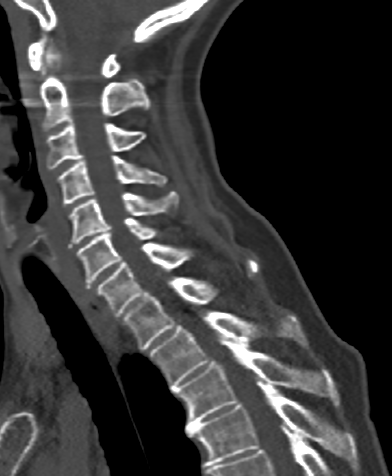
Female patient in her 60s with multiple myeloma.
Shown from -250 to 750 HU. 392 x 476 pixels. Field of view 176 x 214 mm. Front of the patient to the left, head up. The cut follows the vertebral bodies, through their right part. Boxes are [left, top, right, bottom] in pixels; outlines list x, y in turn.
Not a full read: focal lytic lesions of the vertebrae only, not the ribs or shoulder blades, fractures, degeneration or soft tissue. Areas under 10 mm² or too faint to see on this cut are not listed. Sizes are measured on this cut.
Sagittal reconstruction of a spine CT, conventional image; non-contrast, dual-layer spectral CT.
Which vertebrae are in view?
The image shows C1 to T5.
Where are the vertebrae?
C1: [27, 41, 119, 76]
C2: [40, 78, 150, 129]
C3: [46, 124, 145, 166]
C4: [58, 157, 165, 202]
C5: [70, 192, 177, 243]
C6: [77, 218, 156, 286]
C7: [99, 243, 189, 315]
T1: [124, 262, 258, 348]
T2: [151, 312, 304, 389]
T3: [177, 341, 336, 431]
T4: [190, 383, 356, 466]
T5: [207, 428, 331, 475]
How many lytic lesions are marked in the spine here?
Four osteolytic lesions.
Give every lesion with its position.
Osteolytic lesion, 7 by 3 mm, at [46, 91, 61, 98].
Osteolytic lesion, 7 by 6 mm, at [142, 302, 156, 316].
Osteolytic lesion, 5 by 3 mm, at [161, 351, 169, 360].
Osteolytic lesion, 8 by 4 mm, at [268, 370, 286, 379].